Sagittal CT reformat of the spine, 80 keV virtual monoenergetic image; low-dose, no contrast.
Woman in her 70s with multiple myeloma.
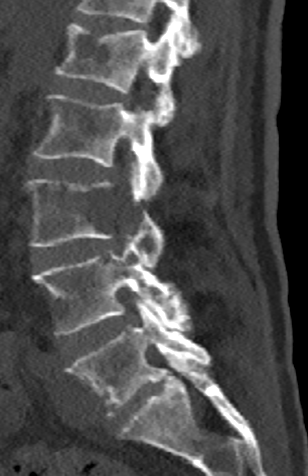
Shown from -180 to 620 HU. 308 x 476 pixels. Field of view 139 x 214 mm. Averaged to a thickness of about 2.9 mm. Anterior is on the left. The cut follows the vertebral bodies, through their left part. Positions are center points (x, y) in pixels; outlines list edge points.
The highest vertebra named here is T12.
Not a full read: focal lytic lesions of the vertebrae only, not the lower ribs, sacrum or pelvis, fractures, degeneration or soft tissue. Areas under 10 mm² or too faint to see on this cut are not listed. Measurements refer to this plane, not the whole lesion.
Vertebrae in view: T12 to L5.
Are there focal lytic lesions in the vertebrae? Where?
Osteolytic lesion, 18 x 12 mm, at center (92, 49). 10 x 8 mm osteolytic lesion, at center (81, 202). 6 x 5 mm osteolytic lesion, at center (147, 243). Osteolytic lesion, 16 x 10 mm, at center (118, 371).
Summary: four osteolytic lesions.